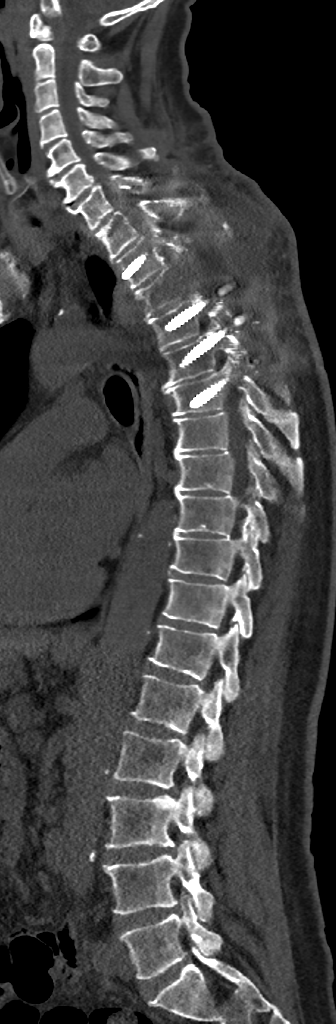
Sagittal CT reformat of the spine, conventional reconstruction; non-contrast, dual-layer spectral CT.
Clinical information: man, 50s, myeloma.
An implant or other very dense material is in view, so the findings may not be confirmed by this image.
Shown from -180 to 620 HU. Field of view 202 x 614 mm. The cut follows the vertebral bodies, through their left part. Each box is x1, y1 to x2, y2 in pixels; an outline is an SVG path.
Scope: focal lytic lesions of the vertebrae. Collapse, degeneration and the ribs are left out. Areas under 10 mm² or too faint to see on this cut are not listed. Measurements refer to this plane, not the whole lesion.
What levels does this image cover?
The image shows C1 to L5.
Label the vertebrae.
C1: x1=29 y1=13 x2=98 y2=51
C2: x1=32 y1=43 x2=122 y2=86
C3: x1=35 y1=78 x2=108 y2=112
C4: x1=39 y1=107 x2=115 y2=145
C5: x1=47 y1=131 x2=131 y2=176
C6: x1=50 y1=148 x2=156 y2=202
C7: x1=67 y1=175 x2=147 y2=229
T1: x1=95 y1=201 x2=182 y2=257
T2: x1=115 y1=226 x2=229 y2=286
T3: x1=135 y1=271 x2=182 y2=316
T4: x1=148 y1=296 x2=232 y2=349
T5: x1=163 y1=332 x2=288 y2=401
T6: x1=165 y1=374 x2=299 y2=448
T7: x1=175 y1=405 x2=303 y2=488
T8: x1=175 y1=446 x2=277 y2=501
T9: x1=175 y1=489 x2=269 y2=542
T10: x1=171 y1=522 x2=260 y2=589
T11: x1=163 y1=575 x2=253 y2=638
T12: x1=148 y1=624 x2=239 y2=701
L1: x1=132 y1=676 x2=224 y2=759
L2: x1=114 y1=731 x2=212 y2=814
L3: x1=105 y1=786 x2=209 y2=868
L4: x1=104 y1=841 x2=213 y2=921
L5: x1=120 y1=896 x2=222 y2=978
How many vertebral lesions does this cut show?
Three focal lytic lesions.
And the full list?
Focal lytic lesion, 0.4 x 0.3 cm, at x1=53 y1=151 x2=57 y2=157.
Focal lytic lesion, 0.6 x 0.4 cm, at x1=223 y1=651 x2=229 y2=660.
Focal lytic lesion, 0.5 x 0.4 cm, at x1=130 y1=873 x2=137 y2=879.